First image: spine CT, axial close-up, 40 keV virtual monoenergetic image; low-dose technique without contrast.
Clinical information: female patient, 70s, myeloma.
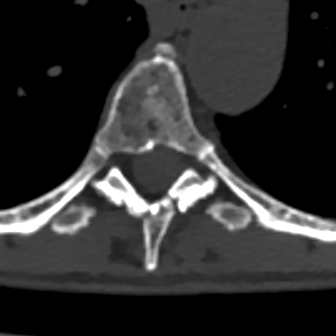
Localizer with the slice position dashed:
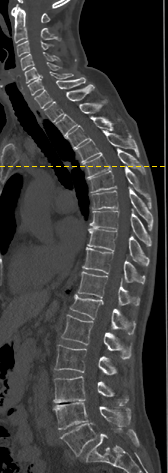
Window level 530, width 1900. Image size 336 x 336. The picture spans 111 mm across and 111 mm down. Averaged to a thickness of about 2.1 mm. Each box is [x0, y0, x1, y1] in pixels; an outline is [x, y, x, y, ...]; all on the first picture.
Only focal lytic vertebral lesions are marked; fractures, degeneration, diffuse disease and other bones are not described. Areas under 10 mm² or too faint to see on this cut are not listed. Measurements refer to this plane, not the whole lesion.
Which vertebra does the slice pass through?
Levels in the slice: T5 and T6.
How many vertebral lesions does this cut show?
Two lytic lesions.
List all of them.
- 0.6 x 0.4 cm lytic lesion, at [118, 99, 130, 115].
- 0.4 x 0.3 cm lytic lesion, at [123, 125, 135, 136].